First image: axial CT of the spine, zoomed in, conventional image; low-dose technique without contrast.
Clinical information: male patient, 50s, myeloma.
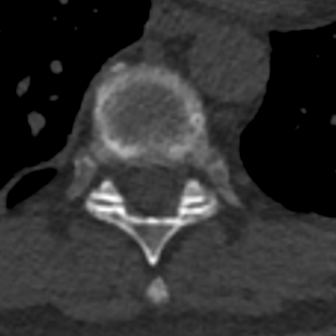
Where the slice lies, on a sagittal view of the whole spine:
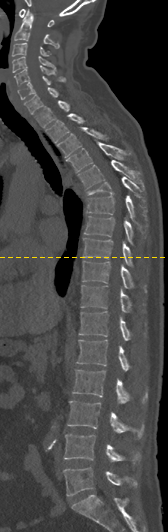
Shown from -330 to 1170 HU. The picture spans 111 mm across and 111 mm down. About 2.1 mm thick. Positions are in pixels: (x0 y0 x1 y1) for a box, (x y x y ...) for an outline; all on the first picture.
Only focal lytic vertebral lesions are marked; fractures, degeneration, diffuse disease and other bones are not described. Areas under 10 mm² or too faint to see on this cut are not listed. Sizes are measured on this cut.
The slice cuts parts of T8, T9 and T10.
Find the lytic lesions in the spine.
No lytic lesion is recorded on this cut.